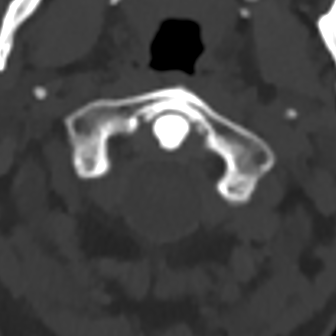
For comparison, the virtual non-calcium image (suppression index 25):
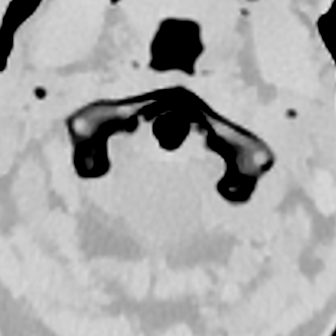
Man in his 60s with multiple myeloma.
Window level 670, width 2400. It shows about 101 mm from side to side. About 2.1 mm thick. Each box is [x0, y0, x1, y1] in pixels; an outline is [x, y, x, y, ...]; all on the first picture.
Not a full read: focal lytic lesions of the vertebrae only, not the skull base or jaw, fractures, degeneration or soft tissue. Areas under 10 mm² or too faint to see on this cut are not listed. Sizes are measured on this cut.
Top picture: axial CT of the spine, zoomed in, 40 keV virtual monoenergetic image; low-dose, no contrast.
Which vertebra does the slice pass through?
The slice cuts parts of C1 and C2.
The vertebra's cross-section is at [65, 86, 272, 203].
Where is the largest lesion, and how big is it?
No focal lytic lesion is marked on this image.